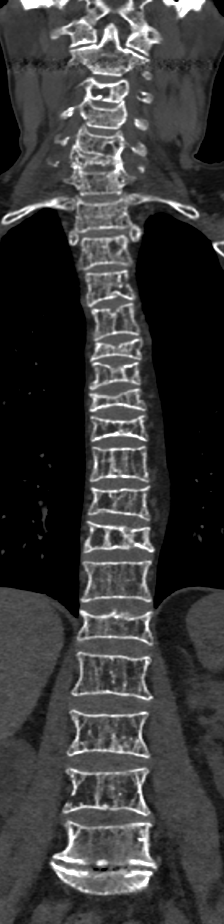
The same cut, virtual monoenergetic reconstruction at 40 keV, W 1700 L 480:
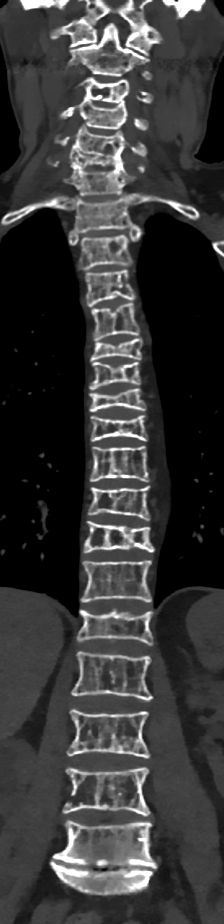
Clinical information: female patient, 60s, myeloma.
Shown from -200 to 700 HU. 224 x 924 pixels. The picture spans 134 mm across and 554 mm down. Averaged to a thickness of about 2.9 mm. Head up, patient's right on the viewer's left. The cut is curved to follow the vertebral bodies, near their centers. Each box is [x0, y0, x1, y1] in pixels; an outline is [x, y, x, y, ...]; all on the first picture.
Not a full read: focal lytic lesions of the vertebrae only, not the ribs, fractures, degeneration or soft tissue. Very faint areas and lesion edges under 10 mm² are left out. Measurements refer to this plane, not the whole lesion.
Top picture: coronal reconstruction of a spine CT, conventional reconstruction; non-contrast, dual-layer spectral CT.
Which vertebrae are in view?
Levels shown: C1 to L5.
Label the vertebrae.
C1: [51, 18, 159, 54]; C2: [67, 23, 150, 79]; C3: [82, 78, 152, 102]; C4: [61, 98, 148, 130]; C5: [55, 125, 143, 156]; C6: [53, 145, 146, 168]; C7: [65, 166, 143, 195]; T1: [75, 198, 130, 232]; T2: [79, 235, 131, 269]; T3: [85, 270, 135, 306]; T4: [92, 303, 139, 339]; T5: [92, 338, 143, 359]; T6: [90, 363, 139, 388]; T7: [90, 389, 145, 410]; T8: [90, 416, 147, 440]; T9: [90, 446, 148, 481]; T10: [88, 487, 149, 519]; T11: [84, 522, 153, 552]; T12: [80, 561, 151, 602]; L1: [77, 610, 152, 644]; L2: [72, 652, 152, 699]; L3: [67, 710, 149, 757]; L4: [63, 768, 149, 815]; L5: [54, 822, 156, 867]
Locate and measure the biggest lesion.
Focal osteolytic lesion, 22 x 14 mm, seen as 3 separate areas, of which the first was measured, [69, 775, 96, 805], outline [128, 776, 130, 776, 133, 781, 133, 785, 136, 787, 135, 795, 138, 796, 138, 801, 136, 803, 136, 800, 132, 798, 128, 806, 124, 801, 124, 789, 119, 785, 123, 783] and [100, 779, 112, 804].
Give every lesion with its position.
Focal osteolytic lesion, 7 x 7 mm, seen as 2 separate areas, of which the first was measured, [103, 41, 114, 52] and [98, 56, 112, 67].
Focal osteolytic lesion, 11 x 5 mm, at [92, 88, 109, 96].
Focal osteolytic lesion, 4 x 3 mm, at [84, 106, 90, 111].
Focal osteolytic lesion, 7 x 6 mm, at [102, 144, 112, 154].
Focal osteolytic lesion, 9 x 6 mm, at [92, 182, 105, 191].
Focal osteolytic lesion, 7 x 3 mm, at [82, 254, 87, 265].
Focal osteolytic lesion, 7 x 6 mm, at [110, 242, 120, 252].
Focal osteolytic lesion, 12 x 10 mm, seen as 2 separate areas, of which the first was measured, [111, 276, 128, 293] and [92, 286, 100, 292].
Focal osteolytic lesion, 15 x 8 mm, seen as 2 separate areas, of which the first was measured, [115, 308, 129, 329] and [98, 313, 102, 321].
Focal osteolytic lesion, 8 x 3 mm, at [131, 343, 139, 355].
Focal osteolytic lesion, 8 x 6 mm, seen as 2 separate areas, of which the first was measured, [100, 368, 110, 381] and [126, 368, 133, 376].
Focal osteolytic lesion, 5 x 3 mm, at [98, 398, 105, 404].
Focal osteolytic lesion, 14 x 6 mm, at [95, 424, 117, 434].
Focal osteolytic lesion, 11 x 5 mm, at [123, 425, 139, 434].
Focal osteolytic lesion, 16 x 8 mm, seen as 3 separate areas, of which the first was measured, [128, 450, 142, 476], [98, 453, 109, 473] and [115, 451, 121, 462].
Focal osteolytic lesion, 10 x 9 mm, seen as 3 separate areas, of which the first was measured, [98, 493, 112, 508], [131, 492, 141, 512] and [117, 501, 123, 510].
Focal osteolytic lesion, 12 x 9 mm, seen as 3 separate areas, of which the first was measured, [90, 528, 104, 545], [111, 531, 122, 543] and [134, 532, 142, 541].
Focal osteolytic lesion, 19 x 8 mm, seen as 2 separate areas, of which the first was measured, [126, 565, 141, 595] and [92, 566, 105, 591].
Focal osteolytic lesion, 8 x 6 mm, seen as 3 separate areas, of which the first was measured, [125, 621, 134, 632], [137, 621, 143, 633] and [112, 625, 121, 631].
Focal osteolytic lesion, 19 x 15 mm, seen as 4 separate areas, of which the first was measured, [99, 660, 123, 689], [126, 661, 143, 692], [83, 657, 89, 686] and [95, 658, 99, 665].
Focal osteolytic lesion, 15 x 12 mm, seen as 5 separate areas, of which the first was measured, [116, 718, 136, 738], [79, 721, 102, 741], [102, 733, 110, 747], [134, 716, 139, 724] and [79, 716, 83, 722].
Focal osteolytic lesion, 22 x 14 mm, seen as 3 separate areas, of which the first was measured, [69, 775, 96, 805], outline [128, 776, 130, 776, 133, 781, 133, 785, 136, 787, 135, 795, 138, 796, 138, 801, 136, 803, 136, 800, 132, 798, 128, 806, 124, 801, 124, 789, 119, 785, 123, 783] and [100, 779, 112, 804].
Focal osteolytic lesion, 6 x 3 mm, seen as 2 separate areas, of which the first was measured, [82, 830, 87, 840] and [94, 830, 100, 836].
Focal osteolytic lesion, 7 x 4 mm, at [132, 832, 139, 842].